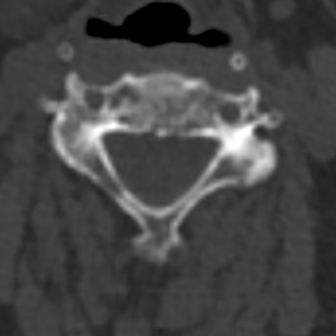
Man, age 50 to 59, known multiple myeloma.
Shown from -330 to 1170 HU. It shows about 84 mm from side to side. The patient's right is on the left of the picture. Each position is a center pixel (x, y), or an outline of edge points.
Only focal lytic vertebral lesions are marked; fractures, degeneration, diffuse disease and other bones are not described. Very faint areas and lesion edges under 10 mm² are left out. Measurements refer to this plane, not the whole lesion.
Spine CT, axial close-up, conventional reconstruction; unenhanced low-dose dual-energy scan.
Region: cervical spine.
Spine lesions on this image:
Lytic lesion, 7 by 4 mm, at center (125, 95).
In all, one lytic lesion on this image.